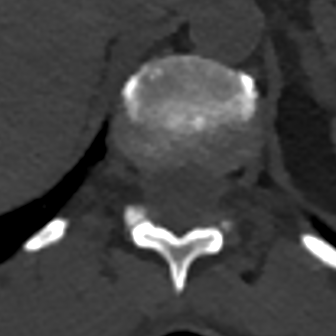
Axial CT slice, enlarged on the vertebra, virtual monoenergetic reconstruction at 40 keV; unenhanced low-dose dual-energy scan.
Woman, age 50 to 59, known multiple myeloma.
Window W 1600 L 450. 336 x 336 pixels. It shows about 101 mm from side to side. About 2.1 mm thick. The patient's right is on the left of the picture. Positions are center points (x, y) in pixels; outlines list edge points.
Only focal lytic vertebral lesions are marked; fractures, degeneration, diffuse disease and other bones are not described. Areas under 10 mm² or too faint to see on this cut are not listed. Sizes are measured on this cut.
Thoracic and lumbar spine.
The slice cuts parts of T12 and L1.
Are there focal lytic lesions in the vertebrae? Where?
No lytic lesion is recorded on this cut.